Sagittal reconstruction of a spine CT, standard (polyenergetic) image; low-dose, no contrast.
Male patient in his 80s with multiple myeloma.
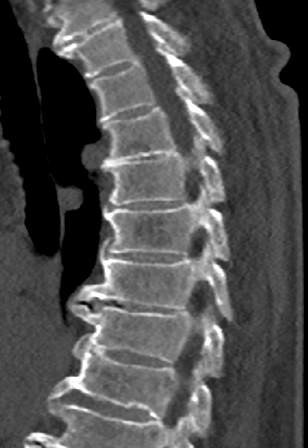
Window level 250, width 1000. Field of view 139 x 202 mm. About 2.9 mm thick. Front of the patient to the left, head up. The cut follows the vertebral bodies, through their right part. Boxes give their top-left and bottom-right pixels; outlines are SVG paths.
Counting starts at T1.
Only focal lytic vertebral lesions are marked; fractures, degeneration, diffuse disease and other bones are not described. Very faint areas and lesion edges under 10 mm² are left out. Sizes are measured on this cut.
Vertebrae in view: T1 to T10.
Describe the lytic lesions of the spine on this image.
Focal osteolytic lesion, 9 x 4 mm, at x1=129 y1=140 x2=149 y2=151. 15 x 8 mm focal osteolytic lesion, in 2 parts (size of the first), x1=135 y1=216 x2=164 y2=236 and x1=155 y1=237 x2=164 y2=244.
In all, two focal osteolytic lesions on this image. Largest: 15 x 8 mm.